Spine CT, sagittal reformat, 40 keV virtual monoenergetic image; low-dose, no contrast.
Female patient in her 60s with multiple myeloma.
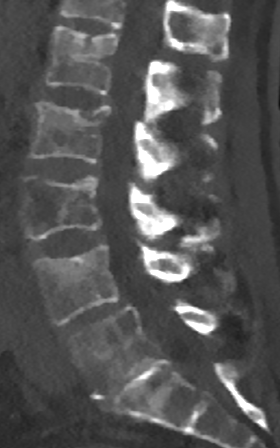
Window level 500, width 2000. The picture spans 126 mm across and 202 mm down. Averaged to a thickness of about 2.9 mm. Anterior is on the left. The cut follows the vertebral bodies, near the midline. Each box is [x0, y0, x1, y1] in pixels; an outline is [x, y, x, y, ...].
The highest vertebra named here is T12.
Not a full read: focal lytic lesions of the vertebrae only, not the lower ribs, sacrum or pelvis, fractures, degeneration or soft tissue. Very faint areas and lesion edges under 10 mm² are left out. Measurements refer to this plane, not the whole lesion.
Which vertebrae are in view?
Vertebrae in view: T12 to L5.
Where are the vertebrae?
T12: [61, 0, 230, 58]; L1: [44, 25, 221, 123]; L2: [31, 102, 216, 180]; L3: [25, 176, 219, 241]; L4: [33, 245, 227, 324]; L5: [72, 304, 214, 380]
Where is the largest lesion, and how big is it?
24 by 18 mm osteolytic lesion, in 2 parts (size of the first), [27, 182, 66, 228] and [79, 207, 95, 224].
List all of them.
11 by 9 mm osteolytic lesion, at [172, 15, 193, 37].
12 by 5 mm osteolytic lesion, at [57, 55, 69, 80].
8 by 5 mm osteolytic lesion, at [53, 130, 65, 145].
24 by 18 mm osteolytic lesion, in 2 parts (size of the first), [27, 182, 66, 228] and [79, 207, 95, 224].
6 by 5 mm osteolytic lesion, at [107, 331, 117, 343].
11 by 9 mm osteolytic lesion, at [116, 311, 136, 334].